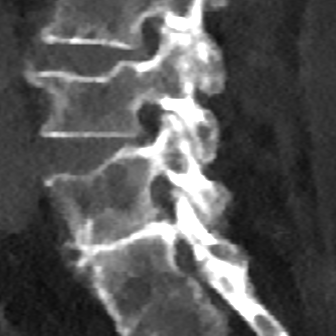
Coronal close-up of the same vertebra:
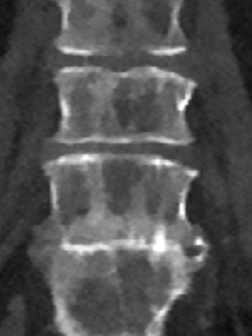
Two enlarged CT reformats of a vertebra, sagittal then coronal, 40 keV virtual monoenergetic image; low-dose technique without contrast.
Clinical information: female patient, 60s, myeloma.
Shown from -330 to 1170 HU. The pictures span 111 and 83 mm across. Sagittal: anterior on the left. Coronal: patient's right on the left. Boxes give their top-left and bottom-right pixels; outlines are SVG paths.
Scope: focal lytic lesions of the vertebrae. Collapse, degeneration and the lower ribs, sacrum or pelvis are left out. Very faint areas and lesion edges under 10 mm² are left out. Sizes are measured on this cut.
Region: lumbar spine.
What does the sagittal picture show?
22 x 16 mm focal lytic lesion, at x1=73 y1=164 x2=135 y2=217.
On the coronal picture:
10 x 7 mm focal lytic lesion, at x1=148 y1=5 x2=170 y2=34. Focal lytic lesion, 16 x 13 mm, at x1=114 y1=91 x2=160 y2=131. 18 x 10 mm focal lytic lesion, at x1=59 y1=172 x2=89 y2=225. Focal lytic lesion, 18 x 13 mm, at x1=102 y1=160 x2=144 y2=213. 5 x 3 mm focal lytic lesion, at x1=165 y1=208 x2=176 y2=220.
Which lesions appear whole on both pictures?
The lesion at x1=73 y1=164 x2=135 y2=217 (sagittal) is the one at x1=59 y1=172 x2=89 y2=225 (coronal): 21 mm front to back, 10 mm side to side, 18 mm tall.